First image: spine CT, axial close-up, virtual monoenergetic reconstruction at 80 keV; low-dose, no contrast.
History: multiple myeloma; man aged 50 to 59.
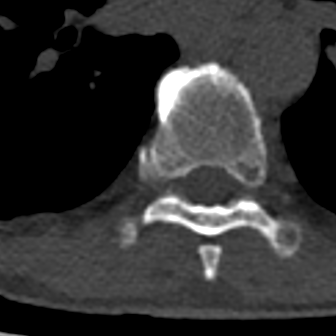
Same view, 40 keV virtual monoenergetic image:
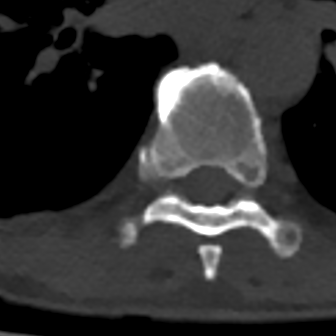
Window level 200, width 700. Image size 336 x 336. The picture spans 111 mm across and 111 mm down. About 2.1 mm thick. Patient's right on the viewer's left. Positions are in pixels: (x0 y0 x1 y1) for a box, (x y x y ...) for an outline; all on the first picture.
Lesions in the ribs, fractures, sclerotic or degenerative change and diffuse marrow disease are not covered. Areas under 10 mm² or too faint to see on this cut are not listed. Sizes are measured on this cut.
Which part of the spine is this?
Thoracic spine.
The slice cuts parts of T7 and T8.
Vertebra: (120 64 298 255).
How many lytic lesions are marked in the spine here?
One lytic lesion.
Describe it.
- 0.8 x 0.5 cm lytic lesion, at (239 163 257 181).